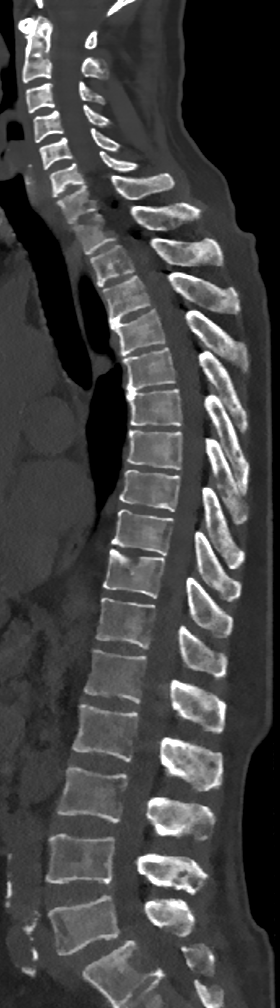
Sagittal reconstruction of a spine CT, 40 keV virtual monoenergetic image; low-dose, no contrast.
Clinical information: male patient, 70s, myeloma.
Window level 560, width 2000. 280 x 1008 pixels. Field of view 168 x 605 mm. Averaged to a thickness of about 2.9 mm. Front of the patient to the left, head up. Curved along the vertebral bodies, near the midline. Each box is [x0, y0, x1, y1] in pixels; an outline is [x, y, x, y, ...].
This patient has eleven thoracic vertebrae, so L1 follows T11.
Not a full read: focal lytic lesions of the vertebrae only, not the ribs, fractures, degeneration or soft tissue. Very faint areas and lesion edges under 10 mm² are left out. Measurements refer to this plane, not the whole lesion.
Levels shown: C1 to L5.
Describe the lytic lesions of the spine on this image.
- Osteolytic lesion, 4 x 3 mm, at [59, 149, 64, 155].
- Osteolytic lesion, 14 x 5 mm, at [56, 914, 68, 935].